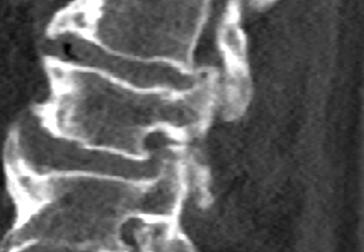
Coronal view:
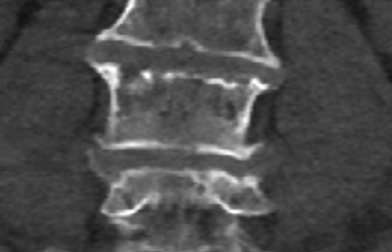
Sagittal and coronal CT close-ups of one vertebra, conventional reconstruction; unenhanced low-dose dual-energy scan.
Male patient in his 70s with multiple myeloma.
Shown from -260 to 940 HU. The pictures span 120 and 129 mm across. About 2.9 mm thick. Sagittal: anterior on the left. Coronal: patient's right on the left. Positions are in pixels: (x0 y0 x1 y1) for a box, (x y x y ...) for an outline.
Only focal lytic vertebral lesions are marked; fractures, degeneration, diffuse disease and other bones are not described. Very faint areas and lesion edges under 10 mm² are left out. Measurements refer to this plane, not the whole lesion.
Region: lumbar spine.
Centered on L3. Neighbors in view: L2, L4 and L5.
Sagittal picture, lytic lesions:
| Finding | Size | Location |
|---|---|---|
| osteolytic lesion | 9 mm | (91 89 116 108) |
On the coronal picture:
| Label | Size on this cut | Position |
|---|---|---|
| osteolytic lesion | 10 mm | seen as 2 separate areas, of which the first was measured, outline (156 89 164 91 152 99 152 104 147 110 142 109 134 97 140 97) and (120 100 130 114) |